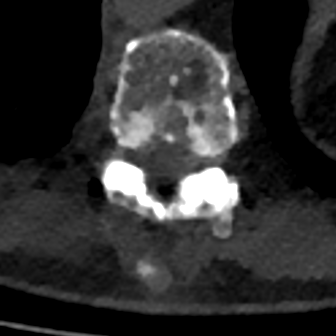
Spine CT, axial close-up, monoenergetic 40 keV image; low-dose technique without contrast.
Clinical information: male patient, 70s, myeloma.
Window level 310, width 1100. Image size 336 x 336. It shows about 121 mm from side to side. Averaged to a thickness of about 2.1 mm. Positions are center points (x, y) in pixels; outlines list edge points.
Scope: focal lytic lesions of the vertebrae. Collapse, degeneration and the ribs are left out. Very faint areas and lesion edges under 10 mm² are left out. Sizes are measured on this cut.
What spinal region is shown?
Region: thoracic spine.
Levels in the slice: T11 and T12.
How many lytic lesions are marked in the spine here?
Two osteolytic lesions.
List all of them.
- Osteolytic lesion, 6 by 5 mm, at center (133, 78).
- Osteolytic lesion, 17 by 11 mm, seen as 2 separate areas, of which the first was measured, center (189, 79) and center (199, 116).